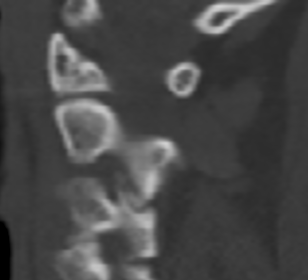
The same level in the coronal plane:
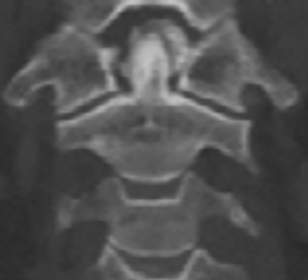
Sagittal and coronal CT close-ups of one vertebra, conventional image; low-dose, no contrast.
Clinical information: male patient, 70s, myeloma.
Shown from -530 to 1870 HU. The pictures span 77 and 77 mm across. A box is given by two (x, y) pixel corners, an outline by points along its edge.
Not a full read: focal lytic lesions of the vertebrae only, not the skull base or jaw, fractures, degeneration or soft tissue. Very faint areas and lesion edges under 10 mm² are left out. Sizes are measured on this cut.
Cervical spine.
The pictures are centered on C2. Neighbors in view: C1, C3 and C4.
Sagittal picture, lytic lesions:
No lytic lesion is recorded on this cut.
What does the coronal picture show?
No lytic lesion is recorded on this cut.